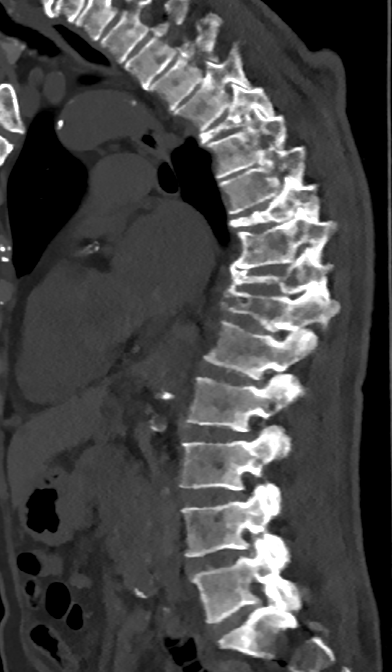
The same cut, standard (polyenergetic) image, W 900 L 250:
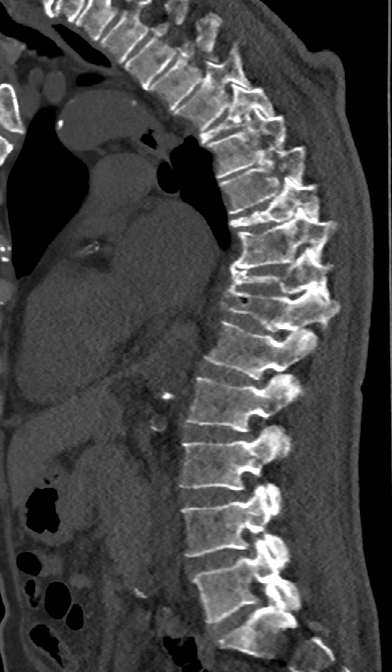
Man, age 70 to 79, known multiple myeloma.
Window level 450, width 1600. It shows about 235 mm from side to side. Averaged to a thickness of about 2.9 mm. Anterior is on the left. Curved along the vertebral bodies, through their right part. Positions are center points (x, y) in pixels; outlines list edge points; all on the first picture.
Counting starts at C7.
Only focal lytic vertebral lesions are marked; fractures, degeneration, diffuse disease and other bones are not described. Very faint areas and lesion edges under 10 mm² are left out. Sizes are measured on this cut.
First image: sagittal CT reformat of the spine, monoenergetic 40 keV image; low-dose, no contrast.
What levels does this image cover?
Vertebrae in view: C7 to L5.
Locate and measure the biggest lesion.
1.9 x 0.8 cm focal osteolytic lesion, in 2 parts (size of the first), center (198, 525) and center (218, 516).
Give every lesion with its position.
- 0.8 x 0.4 cm focal osteolytic lesion, at center (161, 59).
- 0.6 x 0.5 cm focal osteolytic lesion, at center (175, 82).
- 1.1 x 0.7 cm focal osteolytic lesion, at center (201, 108).
- 0.9 x 0.5 cm focal osteolytic lesion, at center (258, 176).
- 1.6 x 1.2 cm focal osteolytic lesion, at center (276, 243).
- 1.2 x 0.9 cm focal osteolytic lesion, in 2 parts (size of the first), center (293, 277) and center (307, 271).
- 1.5 x 0.8 cm focal osteolytic lesion, at center (267, 312).
- 0.5 x 0.3 cm focal osteolytic lesion, at center (271, 405).
- 0.7 x 0.5 cm focal osteolytic lesion, at center (217, 464).
- 1.9 x 0.8 cm focal osteolytic lesion, in 2 parts (size of the first), center (198, 525) and center (218, 516).